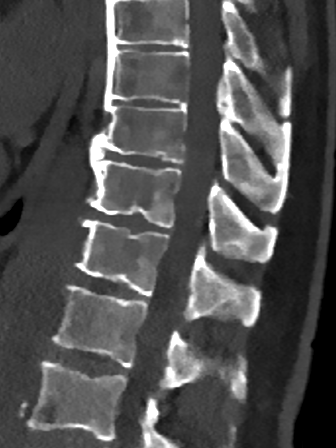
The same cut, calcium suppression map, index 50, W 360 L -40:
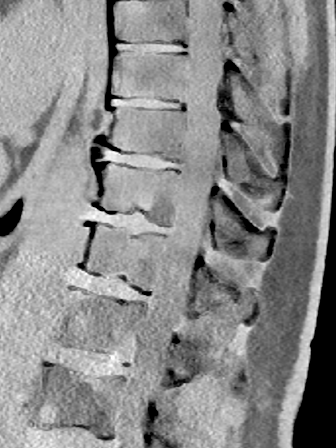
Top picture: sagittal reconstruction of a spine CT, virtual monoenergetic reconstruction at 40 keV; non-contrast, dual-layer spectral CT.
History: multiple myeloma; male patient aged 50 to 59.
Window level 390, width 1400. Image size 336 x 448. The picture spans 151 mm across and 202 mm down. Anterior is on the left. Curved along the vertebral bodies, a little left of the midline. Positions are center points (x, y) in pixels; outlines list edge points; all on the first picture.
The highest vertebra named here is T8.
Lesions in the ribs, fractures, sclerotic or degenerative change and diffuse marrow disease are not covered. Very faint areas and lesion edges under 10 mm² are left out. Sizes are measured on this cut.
The image shows T8 to L2.
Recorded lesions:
Lytic lesion, 19 x 14 mm, outline (135, 1) (139, 2) (140, 5) (151, 14) (151, 18) (142, 22) (141, 32) (132, 33) (124, 37) (123, 30) (119, 27) (115, 33) (115, 11) (123, 18) (123, 20) (119, 19) (118, 23) (121, 24) (124, 22) (128, 25) (132, 16) (129, 11) (125, 11) (125, 8) (127, 4). Lytic lesion, 9 x 6 mm, seen as 2 separate areas, of which the first was measured, center (128, 86) and center (130, 62). 8 x 6 mm lytic lesion, at center (144, 200). Lytic lesion, 10 x 7 mm, at center (47, 411).
Total: four lytic lesions. The largest measures 19 x 14 mm.